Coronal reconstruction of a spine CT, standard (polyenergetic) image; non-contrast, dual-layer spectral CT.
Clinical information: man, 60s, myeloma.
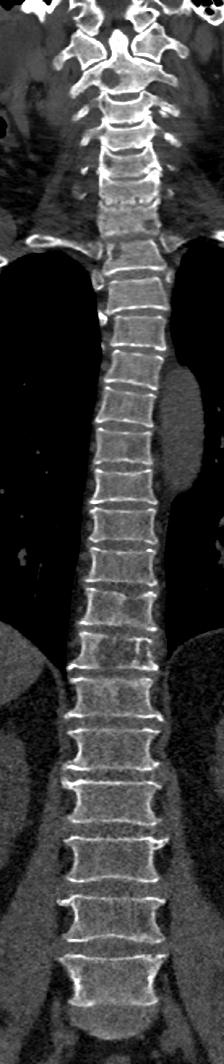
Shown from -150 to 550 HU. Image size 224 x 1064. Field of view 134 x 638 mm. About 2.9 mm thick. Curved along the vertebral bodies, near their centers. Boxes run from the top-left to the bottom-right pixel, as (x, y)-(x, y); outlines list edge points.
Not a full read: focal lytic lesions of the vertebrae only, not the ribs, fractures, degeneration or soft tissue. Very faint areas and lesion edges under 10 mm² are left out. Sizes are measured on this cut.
The image shows C1 to L5.
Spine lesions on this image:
Osteolytic lesion, 12 by 10 mm, at (101, 68)-(119, 87). Osteolytic lesion, 8 by 6 mm, at (104, 155)-(113, 166). 8 by 7 mm osteolytic lesion, at (143, 219)-(155, 230). 8 by 6 mm osteolytic lesion, at (112, 246)-(121, 258). 15 by 11 mm osteolytic lesion, at (127, 438)-(145, 458). 6 by 4 mm osteolytic lesion, at (142, 514)-(149, 524). Osteolytic lesion, 18 by 13 mm, at (122, 599)-(145, 623). Osteolytic lesion, 31 by 18 mm, outline (109, 638) (113, 644) (117, 640) (134, 642) (134, 652) (140, 657) (141, 649) (144, 648) (147, 660) (140, 663) (135, 657) (130, 662) (124, 664) (120, 663) (109, 667) (99, 665) (99, 661) (96, 659) (99, 643) (103, 639). 12 by 10 mm osteolytic lesion, at (118, 688)-(136, 704). Osteolytic lesion, 10 by 7 mm, at (111, 748)-(123, 760).
Total: ten osteolytic lesions. Largest: 31 by 18 mm.